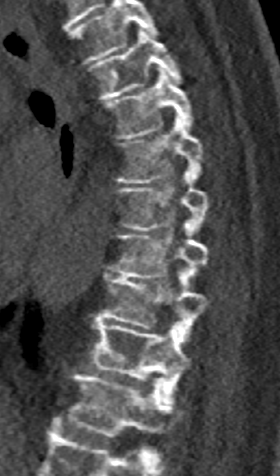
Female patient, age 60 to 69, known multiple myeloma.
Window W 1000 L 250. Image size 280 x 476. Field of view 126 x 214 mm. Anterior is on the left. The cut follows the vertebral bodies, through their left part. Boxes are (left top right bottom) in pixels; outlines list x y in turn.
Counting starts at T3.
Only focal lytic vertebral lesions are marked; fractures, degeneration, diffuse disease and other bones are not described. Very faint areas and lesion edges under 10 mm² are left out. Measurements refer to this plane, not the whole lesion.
Sagittal CT reformat of the spine, conventional image; low-dose technique without contrast.
Levels shown: T3 to L1.
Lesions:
[{"label": "focal lytic lesion", "size": "1.8 x 1.3 cm", "location": "(112 52 143 86)", "density": "about 80 HU inside"},
{"label": "focal lytic lesion", "size": "0.7 x 0.5 cm", "location": "(154 204 165 218)"},
{"label": "focal lytic lesion", "size": "2.0 x 1.4 cm", "location": "in 2 parts (size of the first), outline (112 330 122 334 129 334 132 337 145 338 143 348 139 353 139 361 133 367 128 367 129 360 127 357 114 349 109 336 109 333) and (146 346 158 355)", "density": "about 60 HU inside"},
{"label": "focal lytic lesion", "size": "partly shown", "location": "(51 452 95 475)", "density": "about 70 HU inside"}]